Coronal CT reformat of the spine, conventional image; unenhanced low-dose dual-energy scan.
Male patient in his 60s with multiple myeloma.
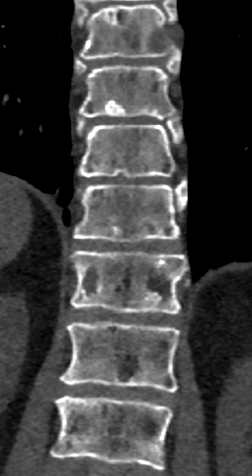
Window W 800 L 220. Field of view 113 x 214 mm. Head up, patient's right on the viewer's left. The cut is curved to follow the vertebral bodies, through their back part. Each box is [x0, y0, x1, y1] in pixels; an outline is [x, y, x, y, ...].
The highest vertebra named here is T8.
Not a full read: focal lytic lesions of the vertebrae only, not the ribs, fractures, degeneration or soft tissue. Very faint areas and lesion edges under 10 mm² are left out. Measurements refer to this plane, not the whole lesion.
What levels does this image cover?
The image shows T8 to L2.
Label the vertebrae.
T8: [82, 5, 172, 58]; T9: [79, 66, 174, 118]; T10: [79, 125, 174, 176]; T11: [74, 186, 178, 241]; T12: [71, 250, 187, 314]; L1: [60, 322, 178, 391]; L2: [51, 397, 172, 468]
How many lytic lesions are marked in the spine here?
Eight lytic lesions.
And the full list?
- Lytic lesion, 0.4 x 0.4 cm, at [116, 11, 124, 19].
- Lytic lesion, 0.9 x 0.5 cm, at [123, 34, 139, 49].
- Lytic lesion, 1.2 x 0.8 cm, at [149, 29, 165, 52].
- Lytic lesion, 0.5 x 0.4 cm, at [128, 71, 137, 80].
- Lytic lesion, 1.1 x 0.6 cm, at [83, 269, 98, 291].
- Lytic lesion, 1.4 x 0.8 cm, at [147, 274, 169, 297].
- Lytic lesion, 1.3 x 1.0 cm, at [116, 351, 137, 380].
- Lytic lesion, 0.8 x 0.5 cm, at [144, 419, 156, 434].